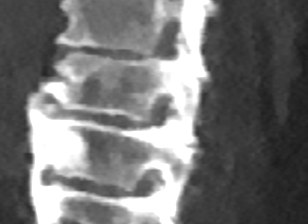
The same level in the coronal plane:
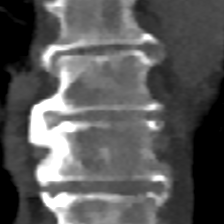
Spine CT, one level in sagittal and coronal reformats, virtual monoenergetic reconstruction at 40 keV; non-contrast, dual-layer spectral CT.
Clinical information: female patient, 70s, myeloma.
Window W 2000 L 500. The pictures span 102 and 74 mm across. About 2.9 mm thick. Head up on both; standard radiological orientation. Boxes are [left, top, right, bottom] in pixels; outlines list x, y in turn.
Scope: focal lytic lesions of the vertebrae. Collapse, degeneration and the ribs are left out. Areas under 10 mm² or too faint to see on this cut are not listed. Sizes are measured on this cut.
Region: thoracic spine.
The pictures are centered on T8. Also in view: T7, T9 and T10.
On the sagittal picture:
Focal lytic lesion, 10 mm, at [81, 77, 98, 105].
Focal lytic lesion, 14 mm, outline [125, 68, 135, 68, 134, 72, 127, 74, 132, 90, 122, 100, 108, 99, 111, 93, 121, 91, 122, 88, 118, 82].
Focal lytic lesion, 13 mm, seen as 2 separate areas, of which the first was measured, [84, 131, 111, 163] and [116, 148, 135, 163].
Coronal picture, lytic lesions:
Focal lytic lesion, partly visible, at [102, 0, 121, 33].
Focal lytic lesion, 11 mm, at [67, 78, 99, 105].
Focal lytic lesion, 14 mm, at [74, 127, 100, 167].
Focal lytic lesion, 12 mm, at [123, 198, 154, 222].
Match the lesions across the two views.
Sagittal [81, 77, 98, 105] matches coronal [67, 78, 99, 105]; AP 6 mm, transverse 11 mm, craniocaudal 9 mm.